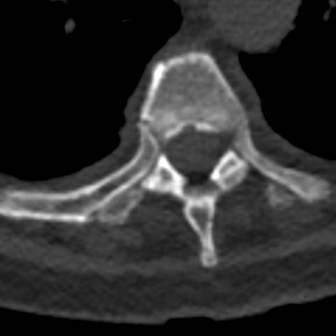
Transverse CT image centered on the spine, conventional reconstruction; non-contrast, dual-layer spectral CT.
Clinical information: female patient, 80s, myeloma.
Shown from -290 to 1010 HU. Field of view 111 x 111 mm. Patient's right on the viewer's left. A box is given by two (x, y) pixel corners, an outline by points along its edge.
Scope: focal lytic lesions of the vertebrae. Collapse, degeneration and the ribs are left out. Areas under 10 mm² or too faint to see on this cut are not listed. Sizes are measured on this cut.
The slice lies in the thoracic spine.
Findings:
No focal lytic lesion is marked on this image.